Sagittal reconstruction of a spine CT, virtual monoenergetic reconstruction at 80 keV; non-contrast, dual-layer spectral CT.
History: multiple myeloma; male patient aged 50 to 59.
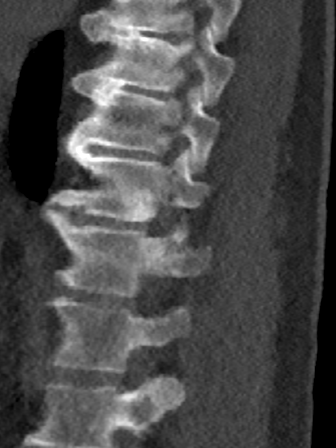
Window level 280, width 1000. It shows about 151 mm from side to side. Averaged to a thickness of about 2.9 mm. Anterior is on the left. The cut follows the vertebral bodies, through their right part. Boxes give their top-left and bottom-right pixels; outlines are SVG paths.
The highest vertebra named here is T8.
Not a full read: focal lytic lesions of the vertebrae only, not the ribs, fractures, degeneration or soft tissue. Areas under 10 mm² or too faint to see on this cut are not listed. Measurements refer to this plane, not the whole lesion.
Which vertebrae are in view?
Vertebrae in view: T8 to L2.
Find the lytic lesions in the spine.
Focal lytic lesion, 11 by 4 mm, at x1=59 y1=419 x2=69 y2=441.